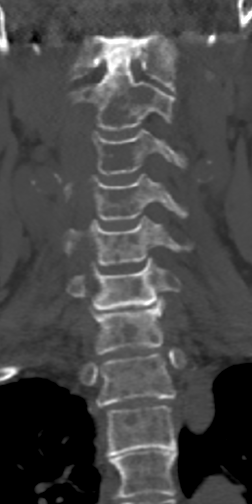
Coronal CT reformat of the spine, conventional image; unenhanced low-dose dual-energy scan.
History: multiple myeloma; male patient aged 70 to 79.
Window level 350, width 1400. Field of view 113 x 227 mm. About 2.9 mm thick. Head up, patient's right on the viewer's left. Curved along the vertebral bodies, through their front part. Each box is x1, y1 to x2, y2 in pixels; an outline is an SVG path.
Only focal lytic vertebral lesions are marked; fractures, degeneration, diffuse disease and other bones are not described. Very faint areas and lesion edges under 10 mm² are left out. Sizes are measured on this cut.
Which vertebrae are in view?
The image shows C1 to T3.
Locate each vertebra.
C1: x1=72 y1=34 x2=175 y2=90; C2: x1=72 y1=45 x2=175 y2=130; C3: x1=94 y1=130 x2=185 y2=174; C4: x1=66 y1=174 x2=186 y2=220; C5: x1=63 y1=217 x2=180 y2=265; C6: x1=66 y1=259 x2=180 y2=310; C7: x1=95 y1=300 x2=164 y2=354; T1: x1=96 y1=353 x2=175 y2=406; T2: x1=107 y1=405 x2=176 y2=455; T3: x1=111 y1=451 x2=175 y2=497
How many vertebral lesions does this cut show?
Seven focal osteolytic lesions.
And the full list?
- Focal osteolytic lesion, 26 mm, outline M124 77L127 78L128 83L132 87H147L153 92V95L149 106H136L134 103L129 102L120 105L118 107L120 110H127V119L119 126H115L105 123L102 117L109 100L114 95L119 97L124 94L120 86V81Z; about 80 HU inside.
- Focal osteolytic lesion, 19 mm, at x1=102 y1=142 x2=136 y2=169; about 60 HU inside.
- Focal osteolytic lesion, 19 mm, at x1=103 y1=188 x2=136 y2=215; about 100 HU inside.
- Focal osteolytic lesion, 5 mm, at x1=128 y1=235 x2=138 y2=242.
- Focal osteolytic lesion, 8 mm, at x1=123 y1=324 x2=136 y2=341.
- Focal osteolytic lesion, 6 mm, at x1=125 y1=414 x2=136 y2=425.
- Focal osteolytic lesion, 5 mm, at x1=146 y1=476 x2=155 y2=486.